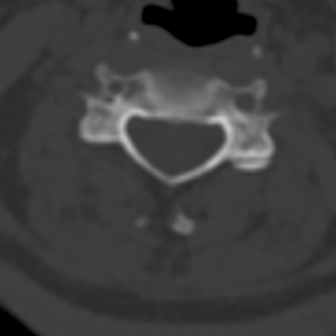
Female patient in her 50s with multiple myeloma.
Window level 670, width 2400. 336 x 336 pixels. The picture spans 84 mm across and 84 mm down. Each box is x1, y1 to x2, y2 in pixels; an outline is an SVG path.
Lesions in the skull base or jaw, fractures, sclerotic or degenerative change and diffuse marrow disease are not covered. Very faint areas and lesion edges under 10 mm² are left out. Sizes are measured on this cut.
Axial CT of the spine, zoomed in, standard (polyenergetic) image; unenhanced low-dose dual-energy scan.
The slice lies in the cervical spine.
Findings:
No lytic lesion is recorded on this cut.